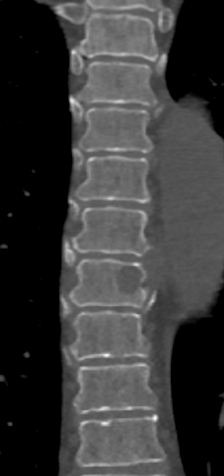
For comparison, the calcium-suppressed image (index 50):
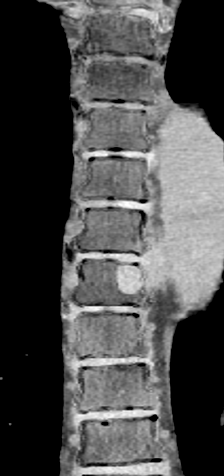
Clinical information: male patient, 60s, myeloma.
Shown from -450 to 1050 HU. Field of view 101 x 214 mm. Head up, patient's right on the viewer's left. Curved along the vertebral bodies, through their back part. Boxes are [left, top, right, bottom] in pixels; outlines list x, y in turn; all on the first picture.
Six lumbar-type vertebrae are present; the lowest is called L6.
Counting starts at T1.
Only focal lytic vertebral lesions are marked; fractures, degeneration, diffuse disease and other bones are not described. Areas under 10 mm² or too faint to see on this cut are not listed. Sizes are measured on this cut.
First image: spine CT, coronal reformat, standard (polyenergetic) image; unenhanced low-dose dual-energy scan.
Vertebrae in view: T1 to T10.
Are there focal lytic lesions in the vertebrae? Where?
- 1.3 x 1.1 cm osteolytic lesion, at [116, 266, 140, 293]; attenuation near 60 HU.